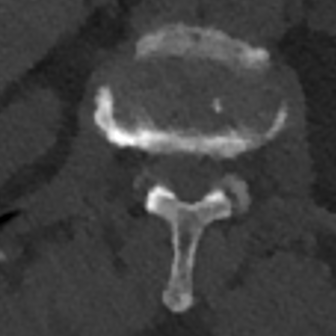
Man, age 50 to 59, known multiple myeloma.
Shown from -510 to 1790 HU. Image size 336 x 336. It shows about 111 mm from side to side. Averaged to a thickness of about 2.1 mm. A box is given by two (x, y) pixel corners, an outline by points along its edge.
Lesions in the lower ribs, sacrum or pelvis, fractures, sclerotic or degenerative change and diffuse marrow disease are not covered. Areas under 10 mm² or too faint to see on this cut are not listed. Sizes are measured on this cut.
Axial CT slice, enlarged on the vertebra, virtual monoenergetic reconstruction at 40 keV; non-contrast, dual-layer spectral CT.
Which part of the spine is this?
Lumbar spine.
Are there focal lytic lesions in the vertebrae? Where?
No focal lytic lesion is marked on this image.